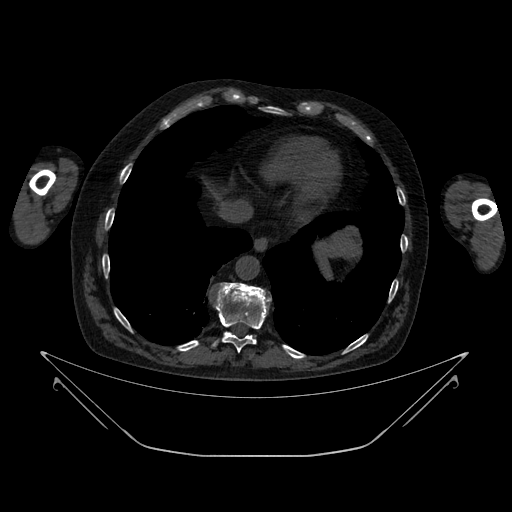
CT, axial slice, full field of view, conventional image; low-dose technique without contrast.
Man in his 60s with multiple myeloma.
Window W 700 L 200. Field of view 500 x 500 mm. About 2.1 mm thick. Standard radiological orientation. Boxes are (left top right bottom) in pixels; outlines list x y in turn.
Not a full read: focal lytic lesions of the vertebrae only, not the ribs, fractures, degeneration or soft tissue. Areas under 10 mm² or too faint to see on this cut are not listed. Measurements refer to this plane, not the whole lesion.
Region: thoracic spine.
Findings:
3.8 x 2.6 cm focal osteolytic lesion, outline (230 292 231 301 248 301 242 304 246 308 250 304 250 301 254 301 256 305 258 304 260 308 259 311 256 312 256 315 253 317 249 315 248 316 249 312 247 310 244 312 243 308 241 315 239 309 238 312 234 314 233 312 229 313 225 318 222 312 224 305 222 301 226 295 225 303 227 304 229 302 230 299 228 298 228 295).
Summary: one focal osteolytic lesion.